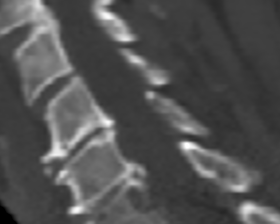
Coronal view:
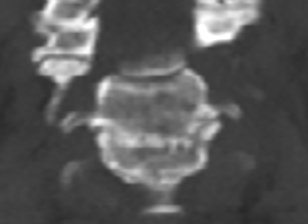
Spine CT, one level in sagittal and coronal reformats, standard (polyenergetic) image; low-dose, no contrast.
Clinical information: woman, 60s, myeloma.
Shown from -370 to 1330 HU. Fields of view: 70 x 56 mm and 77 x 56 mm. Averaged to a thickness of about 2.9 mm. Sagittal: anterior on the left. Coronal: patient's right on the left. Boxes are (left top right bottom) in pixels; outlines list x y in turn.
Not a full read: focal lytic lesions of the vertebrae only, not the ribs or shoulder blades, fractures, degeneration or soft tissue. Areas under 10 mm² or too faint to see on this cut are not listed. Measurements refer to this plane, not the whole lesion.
Cervical and thoracic spine.
Centered on C5. Also in view: C3, C4, C6, C7 and T1.
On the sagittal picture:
No focal lytic lesion is marked on this image.
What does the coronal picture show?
No lytic lesion was outlined on this cut.